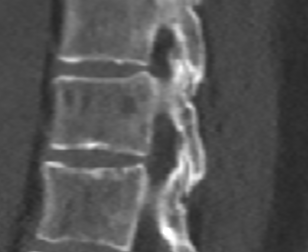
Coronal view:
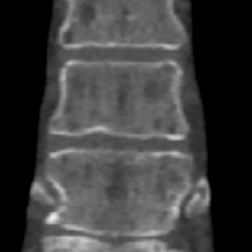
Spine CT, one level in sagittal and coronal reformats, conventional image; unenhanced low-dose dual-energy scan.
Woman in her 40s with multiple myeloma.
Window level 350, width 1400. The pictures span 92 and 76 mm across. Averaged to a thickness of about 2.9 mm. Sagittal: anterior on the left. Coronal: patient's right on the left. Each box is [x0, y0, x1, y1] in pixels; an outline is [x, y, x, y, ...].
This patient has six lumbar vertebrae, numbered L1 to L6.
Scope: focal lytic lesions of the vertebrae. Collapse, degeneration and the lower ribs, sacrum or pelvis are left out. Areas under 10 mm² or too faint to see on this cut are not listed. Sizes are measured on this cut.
Thoracic and lumbar spine.
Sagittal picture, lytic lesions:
Osteolytic lesion, 5 by 5 mm, at [118, 96, 134, 113].
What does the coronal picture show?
Osteolytic lesion, partly visible, at [79, 0, 94, 25]. Osteolytic lesion, 8 by 3 mm, at [118, 85, 128, 109]. Osteolytic lesion, 7 by 5 mm, at [144, 80, 166, 97].
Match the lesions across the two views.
The lesion at [118, 96, 134, 113] (sagittal) is the one at [144, 80, 166, 97] (coronal): 5 mm front to back, 7 mm side to side, 5 mm tall.